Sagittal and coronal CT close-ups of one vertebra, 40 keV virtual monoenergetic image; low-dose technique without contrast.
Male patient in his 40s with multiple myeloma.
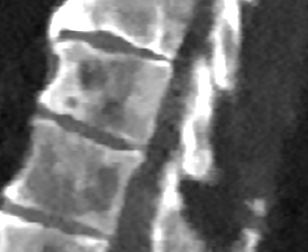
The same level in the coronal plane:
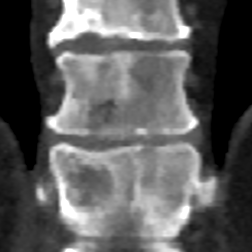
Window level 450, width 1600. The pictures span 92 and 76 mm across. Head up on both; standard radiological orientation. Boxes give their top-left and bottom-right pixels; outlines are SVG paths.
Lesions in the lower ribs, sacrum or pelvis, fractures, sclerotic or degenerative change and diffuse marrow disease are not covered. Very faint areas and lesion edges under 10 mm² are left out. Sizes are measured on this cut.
Thoracic and lumbar spine.
Centered on T11. Neighbors in view: T10, T12 and L1.
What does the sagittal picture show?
Osteolytic lesion, 9 by 8 mm, at x1=79 y1=61 x2=107 y2=87.
Osteolytic lesion, 5 by 4 mm, at x1=102 y1=102 x2=116 y2=116.
Osteolytic lesion, 13 by 8 mm, at x1=85 y1=167 x2=117 y2=209.
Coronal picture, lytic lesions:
Osteolytic lesion, 7 by 4 mm, at x1=89 y1=104 x2=110 y2=121.
Osteolytic lesion, 14 by 12 mm, at x1=68 y1=165 x2=110 y2=205.
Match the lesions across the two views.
The lesion at x1=102 y1=102 x2=116 y2=116 (sagittal) is the one at x1=89 y1=104 x2=110 y2=121 (coronal): 4 mm front to back, 6 mm side to side, 5 mm tall.
Sagittal x1=85 y1=167 x2=117 y2=209 matches coronal x1=68 y1=165 x2=110 y2=205; AP 10 mm, transverse 13 mm, craniocaudal 13 mm.